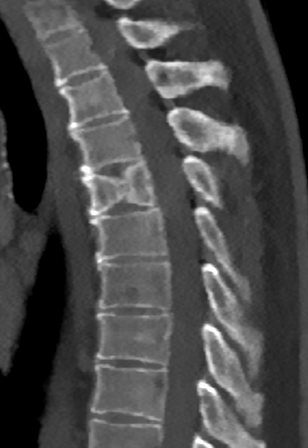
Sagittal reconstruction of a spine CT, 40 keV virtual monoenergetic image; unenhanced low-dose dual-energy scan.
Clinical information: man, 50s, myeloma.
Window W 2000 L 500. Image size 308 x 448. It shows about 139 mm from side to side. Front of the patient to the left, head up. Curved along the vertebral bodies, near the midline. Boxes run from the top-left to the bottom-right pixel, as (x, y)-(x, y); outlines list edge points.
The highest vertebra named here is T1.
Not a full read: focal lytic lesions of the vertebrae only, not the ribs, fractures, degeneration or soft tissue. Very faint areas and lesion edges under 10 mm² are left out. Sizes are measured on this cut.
The image shows T1 to T10.
Lesions:
- Osteolytic lesion, 5 by 2 mm, at (126, 288)-(137, 293).
- Osteolytic lesion, 6 by 4 mm, at (154, 374)-(163, 387).